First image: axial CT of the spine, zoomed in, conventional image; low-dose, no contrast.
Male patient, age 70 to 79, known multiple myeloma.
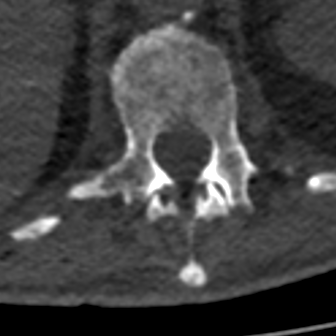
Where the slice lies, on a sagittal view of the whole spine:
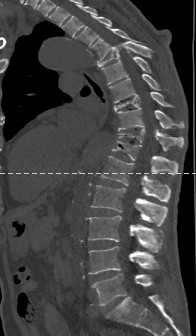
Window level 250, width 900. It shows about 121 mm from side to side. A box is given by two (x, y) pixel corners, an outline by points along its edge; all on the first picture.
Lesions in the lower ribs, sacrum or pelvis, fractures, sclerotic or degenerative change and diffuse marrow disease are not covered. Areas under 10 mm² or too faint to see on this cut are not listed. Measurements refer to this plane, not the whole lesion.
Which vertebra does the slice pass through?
Levels in the slice: T12 and L1.
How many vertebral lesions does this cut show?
One osteolytic lesion.
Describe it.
- Osteolytic lesion, 12 x 9 mm, outline (211, 78) (229, 82) (224, 96) (218, 99) (215, 104) (204, 102) (206, 95) (204, 80).